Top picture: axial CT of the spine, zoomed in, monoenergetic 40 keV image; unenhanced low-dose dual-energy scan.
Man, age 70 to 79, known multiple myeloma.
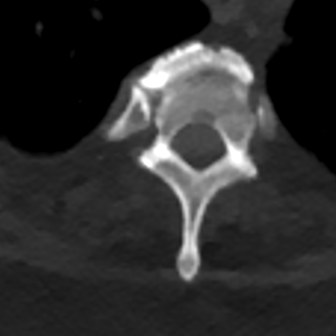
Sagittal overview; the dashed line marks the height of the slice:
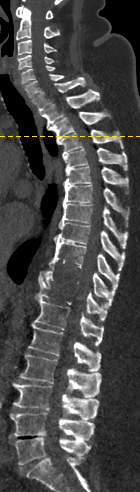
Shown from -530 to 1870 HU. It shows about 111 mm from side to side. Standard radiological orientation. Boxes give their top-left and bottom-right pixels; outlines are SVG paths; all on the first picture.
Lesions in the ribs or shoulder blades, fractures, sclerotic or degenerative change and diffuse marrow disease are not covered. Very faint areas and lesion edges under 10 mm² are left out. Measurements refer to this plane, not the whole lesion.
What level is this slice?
The slice cuts parts of T2 and T3.
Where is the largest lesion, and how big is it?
No focal lytic lesion is marked on this image.